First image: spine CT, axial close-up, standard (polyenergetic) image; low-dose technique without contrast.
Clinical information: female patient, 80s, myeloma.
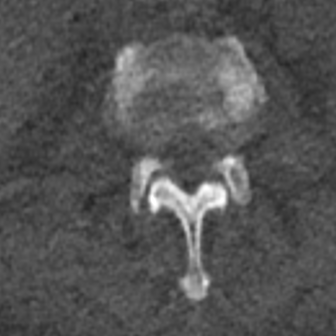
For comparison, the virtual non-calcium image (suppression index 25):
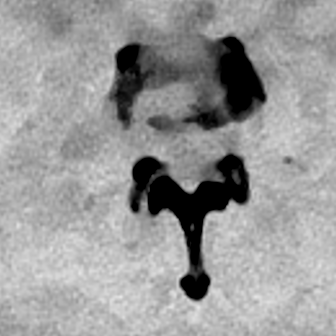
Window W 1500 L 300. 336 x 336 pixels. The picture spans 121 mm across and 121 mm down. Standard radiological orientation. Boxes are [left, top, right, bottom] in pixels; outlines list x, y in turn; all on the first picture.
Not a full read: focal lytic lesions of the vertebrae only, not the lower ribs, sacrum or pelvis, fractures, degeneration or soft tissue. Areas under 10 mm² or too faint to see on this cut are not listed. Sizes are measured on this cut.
Region: lumbar spine.
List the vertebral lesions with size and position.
No lytic lesion is recorded on this cut.